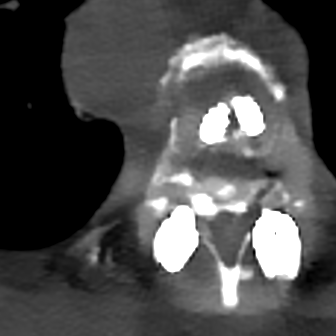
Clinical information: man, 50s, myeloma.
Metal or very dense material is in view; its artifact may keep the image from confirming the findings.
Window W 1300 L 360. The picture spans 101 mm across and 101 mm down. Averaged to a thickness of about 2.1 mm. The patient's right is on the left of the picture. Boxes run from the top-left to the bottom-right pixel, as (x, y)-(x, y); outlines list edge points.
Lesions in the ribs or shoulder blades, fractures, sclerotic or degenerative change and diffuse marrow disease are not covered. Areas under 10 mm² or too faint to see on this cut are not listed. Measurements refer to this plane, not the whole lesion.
Spine CT, axial close-up, virtual monoenergetic reconstruction at 40 keV; non-contrast, dual-layer spectral CT.
The slice lies in the thoracic spine.
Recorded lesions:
No lytic lesion is recorded on this cut.